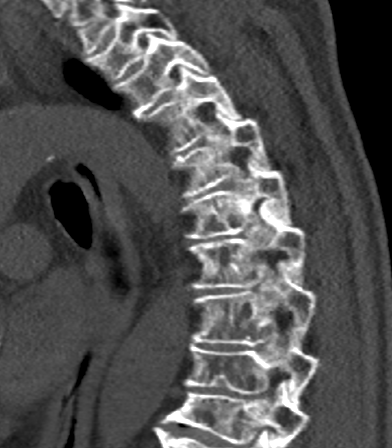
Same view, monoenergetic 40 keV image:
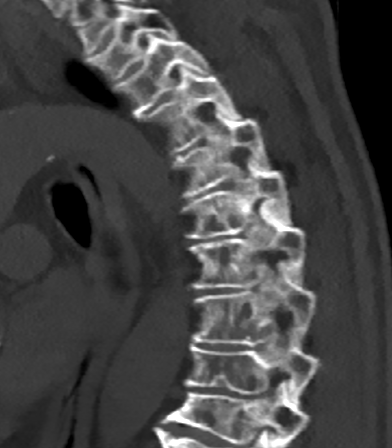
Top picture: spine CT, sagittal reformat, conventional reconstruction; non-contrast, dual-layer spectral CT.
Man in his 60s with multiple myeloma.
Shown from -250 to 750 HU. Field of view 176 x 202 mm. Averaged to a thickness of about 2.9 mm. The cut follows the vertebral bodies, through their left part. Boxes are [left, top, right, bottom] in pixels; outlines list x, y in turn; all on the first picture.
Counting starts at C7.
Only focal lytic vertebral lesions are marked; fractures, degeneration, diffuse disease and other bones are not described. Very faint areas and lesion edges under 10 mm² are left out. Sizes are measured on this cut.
Levels shown: C7 to T11.
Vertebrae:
C7: [42, 0, 67, 16]; T1: [66, 0, 145, 53]; T2: [89, 3, 175, 79]; T3: [116, 35, 210, 115]; T4: [151, 68, 238, 151]; T5: [174, 113, 269, 196]; T6: [184, 161, 290, 238]; T7: [192, 204, 306, 287]; T8: [192, 262, 314, 344]; T9: [185, 332, 319, 403]; T10: [163, 382, 308, 447]; T11: [155, 429, 271, 447]
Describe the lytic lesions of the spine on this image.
Lytic lesion, partly visible, at [79, 0, 91, 18]. Lytic lesion, 11 mm, at [109, 48, 132, 65]; about 90 HU inside. 11 mm lytic lesion, seen as 2 separate areas, of which the first was measured, [142, 14, 164, 26] and [124, 24, 136, 41]; about -90 HU inside. 10 mm lytic lesion, seen as 2 separate areas, of which the first was measured, [133, 77, 155, 93] and [150, 56, 165, 78]; about 80 HU inside. 8 mm lytic lesion, at [205, 215, 221, 230]. 5 mm lytic lesion, at [231, 218, 240, 227]. 10 mm lytic lesion, at [220, 247, 230, 267]. 12 mm lytic lesion, seen as 2 separate areas, of which the first was measured, [235, 303, 250, 325] and [230, 330, 251, 338]; about 40 HU inside. Lytic lesion, 11 mm, seen as 4 separate areas, of which the first was measured, [209, 356, 219, 378], [224, 358, 238, 381], [246, 375, 256, 390] and [241, 357, 247, 366]; about 10 HU inside. Lytic lesion, 10 mm, seen as 2 separate areas, of which the first was measured, [196, 411, 214, 426] and [233, 428, 240, 437]. 10 mm lytic lesion, at [277, 409, 299, 426]; about -30 HU inside.
Total: eleven lytic lesions.